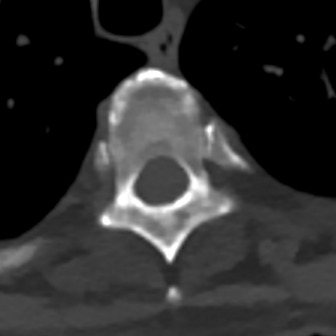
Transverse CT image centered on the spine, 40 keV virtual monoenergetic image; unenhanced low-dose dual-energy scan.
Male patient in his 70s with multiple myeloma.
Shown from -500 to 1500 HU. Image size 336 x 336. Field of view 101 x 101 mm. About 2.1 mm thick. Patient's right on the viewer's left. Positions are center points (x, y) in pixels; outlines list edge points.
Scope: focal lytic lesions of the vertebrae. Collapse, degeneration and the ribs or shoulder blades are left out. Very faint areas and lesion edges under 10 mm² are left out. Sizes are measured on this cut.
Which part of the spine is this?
Thoracic spine.
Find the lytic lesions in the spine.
No focal lytic lesion is marked on this image.